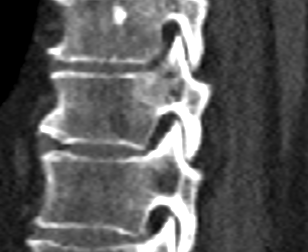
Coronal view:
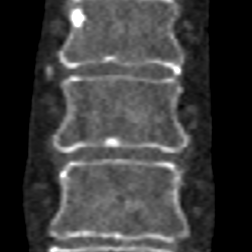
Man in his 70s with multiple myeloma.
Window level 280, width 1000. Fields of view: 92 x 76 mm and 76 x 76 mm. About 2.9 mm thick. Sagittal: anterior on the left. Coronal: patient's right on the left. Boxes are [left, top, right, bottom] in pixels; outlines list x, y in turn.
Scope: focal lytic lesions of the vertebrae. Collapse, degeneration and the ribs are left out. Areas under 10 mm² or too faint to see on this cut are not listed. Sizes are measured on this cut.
Sagittal and coronal CT close-ups of one vertebra, standard (polyenergetic) image; low-dose, no contrast.
Region: thoracic spine.
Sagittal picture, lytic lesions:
- Osteolytic lesion, 9 mm, at [110, 109, 128, 137].
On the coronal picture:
- Osteolytic lesion, 8 mm, at [76, 115, 88, 140].
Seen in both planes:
Sagittal [110, 109, 128, 137] matches coronal [76, 115, 88, 140]; AP 6 mm, transverse 4 mm, craniocaudal 8 mm.